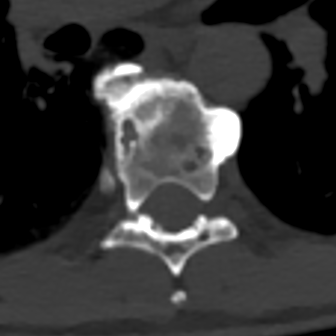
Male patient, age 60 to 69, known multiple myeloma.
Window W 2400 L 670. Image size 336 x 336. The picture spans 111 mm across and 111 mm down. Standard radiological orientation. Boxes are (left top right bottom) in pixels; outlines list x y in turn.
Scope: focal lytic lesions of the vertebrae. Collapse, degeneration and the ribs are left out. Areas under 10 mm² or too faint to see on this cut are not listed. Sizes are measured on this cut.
Transverse CT image centered on the spine, 40 keV virtual monoenergetic image; low-dose, no contrast.
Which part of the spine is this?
Thoracic spine.
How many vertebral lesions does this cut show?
One focal osteolytic lesion.
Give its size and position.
- Focal osteolytic lesion, 6 x 4 mm, at (171 135 188 148).